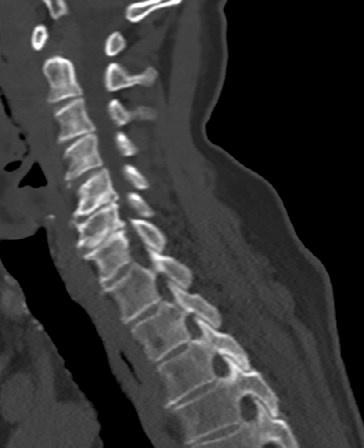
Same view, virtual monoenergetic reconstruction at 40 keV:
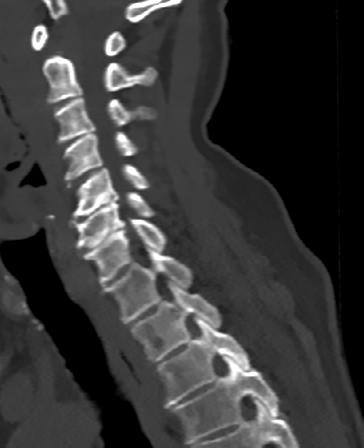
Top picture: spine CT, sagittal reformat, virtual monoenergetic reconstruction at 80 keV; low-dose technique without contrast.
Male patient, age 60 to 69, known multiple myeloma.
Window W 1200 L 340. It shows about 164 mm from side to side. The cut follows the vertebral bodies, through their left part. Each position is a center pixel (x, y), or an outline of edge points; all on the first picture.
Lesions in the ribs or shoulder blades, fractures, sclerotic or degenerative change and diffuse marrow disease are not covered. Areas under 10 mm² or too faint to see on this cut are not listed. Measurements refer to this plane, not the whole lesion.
Vertebrae in view: C1 to T5.
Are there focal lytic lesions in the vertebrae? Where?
0.7 x 0.4 cm focal lytic lesion, at center (156, 342).